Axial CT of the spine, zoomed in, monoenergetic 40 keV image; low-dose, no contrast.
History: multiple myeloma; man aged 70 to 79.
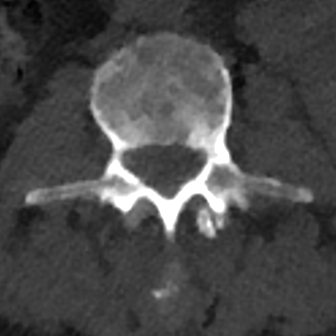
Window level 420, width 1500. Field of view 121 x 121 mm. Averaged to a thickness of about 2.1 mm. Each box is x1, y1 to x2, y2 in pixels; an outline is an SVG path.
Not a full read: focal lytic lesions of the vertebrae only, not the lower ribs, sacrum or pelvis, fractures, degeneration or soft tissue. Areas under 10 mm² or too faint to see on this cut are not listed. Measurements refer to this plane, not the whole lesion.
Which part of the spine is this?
The slice lies in the lumbar spine.
Vertebra: x1=26 y1=34 x2=312 y2=235.
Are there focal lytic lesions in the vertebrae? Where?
No lytic lesion was outlined on this cut.